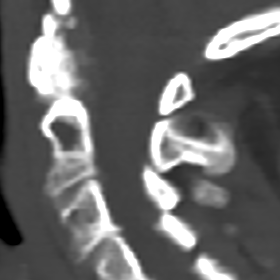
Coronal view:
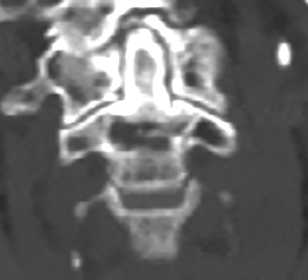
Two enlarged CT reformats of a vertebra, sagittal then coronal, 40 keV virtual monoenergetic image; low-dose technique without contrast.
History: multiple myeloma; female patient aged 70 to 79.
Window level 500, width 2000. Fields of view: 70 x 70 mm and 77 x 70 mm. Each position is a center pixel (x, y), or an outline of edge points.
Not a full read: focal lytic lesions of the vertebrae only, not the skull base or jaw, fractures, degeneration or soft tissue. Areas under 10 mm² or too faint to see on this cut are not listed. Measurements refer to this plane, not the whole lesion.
Cervical spine.
The pictures are centered on C2. Neighbors in view: C1, C3, C4 and C5.
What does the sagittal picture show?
- Lytic lesion, 8 x 5 mm, at center (64, 135).
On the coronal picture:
- Lytic lesion, 15 x 8 mm, at center (139, 134).
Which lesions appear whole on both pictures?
The lesion at center (64, 135) (sagittal) is the one at center (139, 134) (coronal): 7 mm front to back, 14 mm side to side, 8 mm tall.